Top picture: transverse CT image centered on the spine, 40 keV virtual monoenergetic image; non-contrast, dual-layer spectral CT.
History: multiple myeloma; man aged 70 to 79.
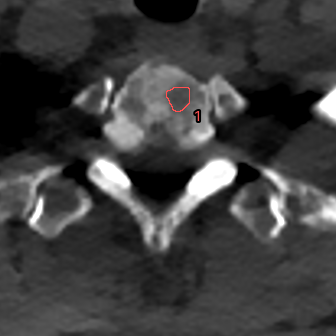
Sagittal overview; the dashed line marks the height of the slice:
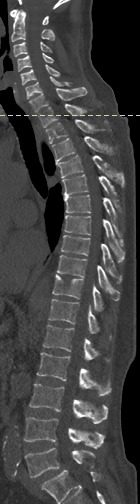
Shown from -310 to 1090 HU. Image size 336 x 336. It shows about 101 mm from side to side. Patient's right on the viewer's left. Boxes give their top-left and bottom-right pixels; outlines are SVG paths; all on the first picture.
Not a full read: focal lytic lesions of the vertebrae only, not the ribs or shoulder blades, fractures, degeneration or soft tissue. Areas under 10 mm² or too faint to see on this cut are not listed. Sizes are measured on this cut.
Levels in the slice: T1 and T2.
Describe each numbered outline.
1. 8 by 6 mm lytic lesion, outline M174 88L188 89V102L179 110L173 108L167 96V92Z.